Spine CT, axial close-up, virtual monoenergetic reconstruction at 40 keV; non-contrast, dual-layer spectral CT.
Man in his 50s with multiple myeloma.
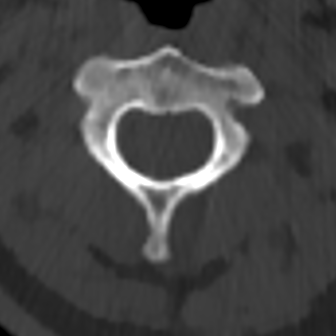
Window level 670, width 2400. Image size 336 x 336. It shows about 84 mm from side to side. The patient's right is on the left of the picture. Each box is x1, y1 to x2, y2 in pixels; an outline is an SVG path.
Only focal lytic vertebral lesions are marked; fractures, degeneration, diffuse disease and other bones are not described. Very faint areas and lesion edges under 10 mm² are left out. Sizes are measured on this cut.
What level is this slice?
The slice passes through C2.
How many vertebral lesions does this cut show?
One focal osteolytic lesion.
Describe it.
Focal osteolytic lesion, 7 x 3 mm, at x1=163 y1=56 x2=185 y2=73.